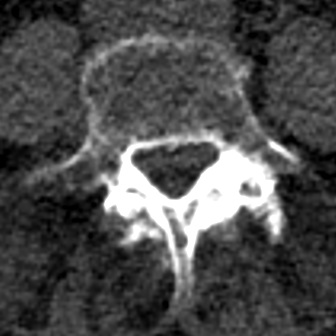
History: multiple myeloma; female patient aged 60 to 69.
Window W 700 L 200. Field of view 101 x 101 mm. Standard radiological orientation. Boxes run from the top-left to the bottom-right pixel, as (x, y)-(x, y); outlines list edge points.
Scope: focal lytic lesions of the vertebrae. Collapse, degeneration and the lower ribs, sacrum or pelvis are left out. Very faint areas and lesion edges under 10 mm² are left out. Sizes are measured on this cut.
Axial CT slice, enlarged on the vertebra, standard (polyenergetic) image; unenhanced low-dose dual-energy scan.
Region: lumbar spine.
Vertebra: (28, 34)-(301, 304).
Findings:
Lytic lesion, 1.3 x 0.8 cm, outline (219, 97) (238, 105) (236, 112) (241, 118) (241, 124) (235, 127) (234, 134) (229, 138) (208, 105).
Summary: one lytic lesion.